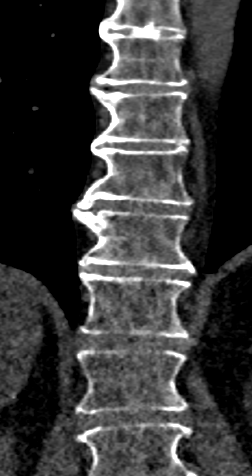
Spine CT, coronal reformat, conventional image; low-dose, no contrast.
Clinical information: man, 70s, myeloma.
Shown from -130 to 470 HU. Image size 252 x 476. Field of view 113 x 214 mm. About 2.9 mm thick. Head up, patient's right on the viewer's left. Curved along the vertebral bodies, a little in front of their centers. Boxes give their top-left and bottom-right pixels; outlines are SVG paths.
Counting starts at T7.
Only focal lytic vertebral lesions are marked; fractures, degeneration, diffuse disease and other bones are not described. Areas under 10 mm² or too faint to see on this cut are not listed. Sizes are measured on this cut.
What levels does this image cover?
Levels shown: T7 to L2.
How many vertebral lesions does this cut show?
Six osteolytic lesions.
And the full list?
- 8 x 6 mm osteolytic lesion, at x1=135 y1=10 x2=148 y2=24.
- 13 x 8 mm osteolytic lesion, in 2 parts (size of the first), x1=130 y1=40 x2=158 y2=57 and x1=127 y1=68 x2=142 y2=77; attenuation near 40 HU.
- 14 x 9 mm osteolytic lesion, in 2 parts (size of the first), x1=146 y1=97 x2=169 y2=121 and x1=124 y1=119 x2=137 y2=132; attenuation near 30 HU.
- 11 x 6 mm osteolytic lesion, in 3 parts (size of the first), x1=151 y1=157 x2=168 y2=180, x1=169 y1=184 x2=181 y2=200 and x1=173 y1=155 x2=181 y2=171; attenuation near 0 HU.
- 9 x 5 mm osteolytic lesion, at x1=165 y1=219 x2=176 y2=239.
- 11 x 9 mm osteolytic lesion, at x1=147 y1=447 x2=167 y2=469; attenuation near -10 HU.